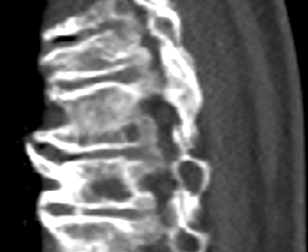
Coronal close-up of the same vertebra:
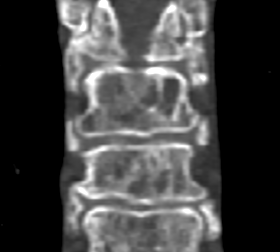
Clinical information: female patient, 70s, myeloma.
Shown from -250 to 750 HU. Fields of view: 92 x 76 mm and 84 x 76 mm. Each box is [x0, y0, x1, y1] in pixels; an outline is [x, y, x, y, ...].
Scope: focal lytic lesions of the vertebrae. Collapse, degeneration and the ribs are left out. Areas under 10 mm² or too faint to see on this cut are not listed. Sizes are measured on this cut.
Sagittal and coronal CT close-ups of one vertebra, conventional reconstruction; non-contrast, dual-layer spectral CT.
Region: thoracic spine.
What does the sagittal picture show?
Focal osteolytic lesion, 6 by 4 mm, at [125, 125, 138, 142].
Focal osteolytic lesion, 12 by 8 mm, at [92, 175, 129, 200].
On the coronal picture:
Focal osteolytic lesion, 6 by 4 mm, at [82, 115, 95, 132].
Focal osteolytic lesion, 11 by 9 mm, at [146, 79, 178, 114].
Focal osteolytic lesion, 9 by 4 mm, at [97, 164, 123, 182].
Focal osteolytic lesion, 6 by 4 mm, at [129, 177, 146, 194].
Focal osteolytic lesion, 6 by 3 mm, at [154, 174, 165, 192].
Focal osteolytic lesion, 6 by 4 mm, at [173, 173, 185, 193].
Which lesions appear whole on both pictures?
The lesion at [125, 125, 138, 142] (sagittal) is the one at [82, 115, 95, 132] (coronal): 4 mm front to back, 4 mm side to side, 5 mm tall.
The lesion at [92, 175, 129, 200] (sagittal) is the one at [97, 164, 123, 182] (coronal): 11 mm front to back, 8 mm side to side, 8 mm tall.